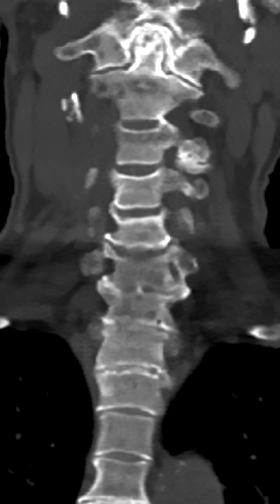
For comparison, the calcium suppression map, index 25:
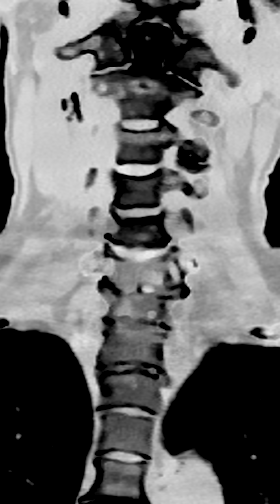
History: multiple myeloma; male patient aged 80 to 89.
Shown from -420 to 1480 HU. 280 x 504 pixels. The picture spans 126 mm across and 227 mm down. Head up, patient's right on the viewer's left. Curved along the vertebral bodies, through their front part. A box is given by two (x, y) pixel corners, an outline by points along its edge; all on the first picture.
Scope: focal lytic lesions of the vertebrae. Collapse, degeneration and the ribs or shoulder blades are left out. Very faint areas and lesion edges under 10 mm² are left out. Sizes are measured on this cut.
First image: coronal CT reformat of the spine, 40 keV virtual monoenergetic image; low-dose technique without contrast.
Vertebrae in view: C1 to T4.
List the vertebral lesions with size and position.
5 x 4 mm focal osteolytic lesion, at (98, 83)-(107, 91).